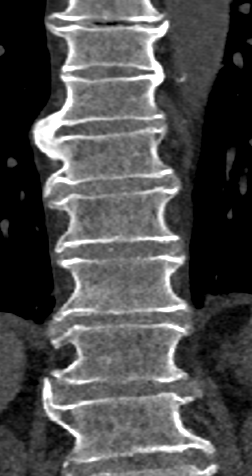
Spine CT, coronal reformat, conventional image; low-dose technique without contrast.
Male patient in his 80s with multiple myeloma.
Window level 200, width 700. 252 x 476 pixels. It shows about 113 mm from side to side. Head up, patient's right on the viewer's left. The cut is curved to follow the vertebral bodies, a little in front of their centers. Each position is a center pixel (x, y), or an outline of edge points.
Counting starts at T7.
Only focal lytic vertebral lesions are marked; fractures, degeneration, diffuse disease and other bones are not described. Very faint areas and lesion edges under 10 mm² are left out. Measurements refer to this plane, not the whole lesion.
The image shows T7 to L3.
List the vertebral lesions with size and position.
[{"label": "lytic lesion", "size": "5 x 4 mm", "location": "center (143, 147)"},
{"label": "lytic lesion", "size": "7 x 6 mm", "location": "center (67, 417)"}]